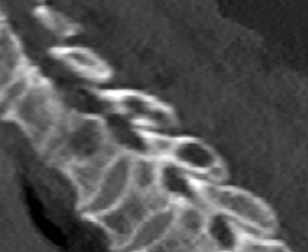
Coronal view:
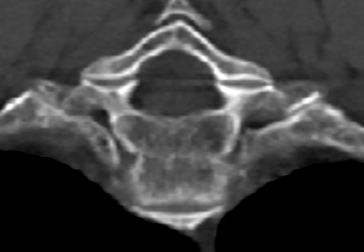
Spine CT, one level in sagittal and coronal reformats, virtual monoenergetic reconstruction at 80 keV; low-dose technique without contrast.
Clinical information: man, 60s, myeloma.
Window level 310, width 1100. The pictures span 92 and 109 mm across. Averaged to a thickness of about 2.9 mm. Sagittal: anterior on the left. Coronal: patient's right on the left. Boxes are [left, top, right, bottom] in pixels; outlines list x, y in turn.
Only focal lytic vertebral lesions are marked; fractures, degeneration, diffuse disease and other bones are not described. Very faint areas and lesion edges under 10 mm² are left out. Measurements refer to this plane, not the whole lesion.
Cervical and thoracic spine.
Centered on T1. Neighbors in view: C6, C7, T2, T3 and T4.
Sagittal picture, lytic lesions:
| Finding | Size | Location |
|---|---|---|
| focal osteolytic lesion | 10 x 8 mm | [68, 122, 96, 154] |
| focal osteolytic lesion | 11 x 7 mm | outline [130, 202, 135, 202, 138, 206, 139, 215, 133, 216, 125, 212, 123, 218, 126, 224, 122, 232, 108, 226, 104, 217, 113, 215, 124, 204] |
| focal osteolytic lesion | 8 x 5 mm | [182, 144, 209, 164] |
| focal osteolytic lesion | 5 x 4 mm | [185, 212, 197, 228] |
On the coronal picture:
| Label | Size on this cut | Position |
|---|---|---|
| focal osteolytic lesion | 8 x 6 mm | [130, 118, 151, 140] |
| focal osteolytic lesion | 10 x 8 mm | [195, 119, 223, 151] |
| focal osteolytic lesion | 5 x 3 mm | [195, 170, 210, 180] |
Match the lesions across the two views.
The lesion at [68, 122, 96, 154] (sagittal) is the one at [195, 119, 223, 151] (coronal).